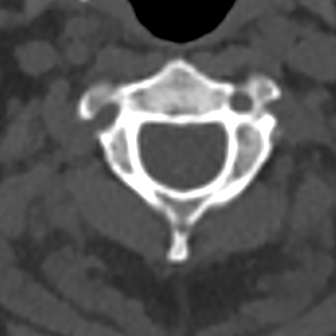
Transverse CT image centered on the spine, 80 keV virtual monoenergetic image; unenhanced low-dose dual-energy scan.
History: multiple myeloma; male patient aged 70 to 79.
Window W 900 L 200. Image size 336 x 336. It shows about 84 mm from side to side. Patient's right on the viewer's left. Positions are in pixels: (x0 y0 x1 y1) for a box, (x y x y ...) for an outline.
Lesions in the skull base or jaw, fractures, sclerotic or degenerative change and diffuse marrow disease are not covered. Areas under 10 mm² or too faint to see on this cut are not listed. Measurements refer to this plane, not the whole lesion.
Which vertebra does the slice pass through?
Level: C2.
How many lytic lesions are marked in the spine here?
No focal lytic lesion is marked on this image.